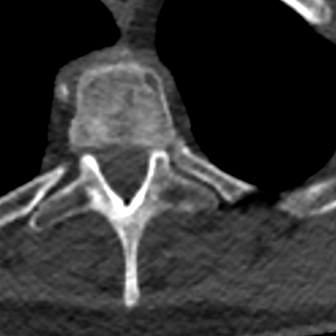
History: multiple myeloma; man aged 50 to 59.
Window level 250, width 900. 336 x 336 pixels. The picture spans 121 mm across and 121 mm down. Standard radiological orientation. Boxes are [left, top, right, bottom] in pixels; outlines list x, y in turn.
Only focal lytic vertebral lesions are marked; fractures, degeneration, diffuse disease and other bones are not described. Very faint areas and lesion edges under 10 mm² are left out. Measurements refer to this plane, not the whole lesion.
Transverse CT image centered on the spine, conventional image; low-dose technique without contrast.
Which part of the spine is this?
Thoracic spine.
Levels in the slice: T2 and T3.
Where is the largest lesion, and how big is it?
Focal osteolytic lesion, 7 mm, at [145, 73, 157, 90].
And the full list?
Focal osteolytic lesion, 5 mm, at [123, 90, 132, 104].
Focal osteolytic lesion, 7 mm, at [145, 73, 157, 90].